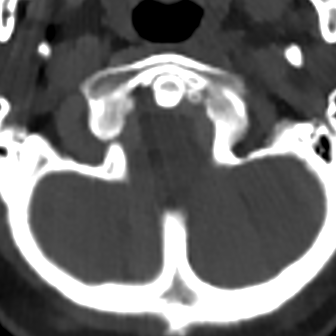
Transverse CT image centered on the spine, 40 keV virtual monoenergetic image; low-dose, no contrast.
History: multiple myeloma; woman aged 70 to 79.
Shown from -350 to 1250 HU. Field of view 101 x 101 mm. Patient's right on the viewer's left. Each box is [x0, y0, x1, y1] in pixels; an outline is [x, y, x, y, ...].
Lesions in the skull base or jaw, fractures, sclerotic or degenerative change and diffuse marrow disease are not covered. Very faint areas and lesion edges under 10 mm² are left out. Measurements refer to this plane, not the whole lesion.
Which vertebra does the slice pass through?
Levels in the slice: C1 and C2.
The vertebra's cross-section is at [82, 55, 247, 138].
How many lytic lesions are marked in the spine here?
No lytic lesion was outlined on this cut.